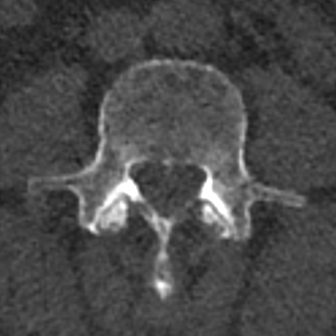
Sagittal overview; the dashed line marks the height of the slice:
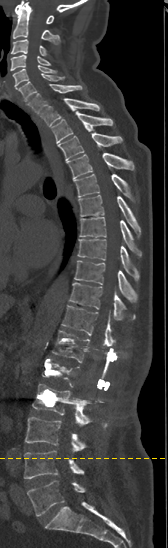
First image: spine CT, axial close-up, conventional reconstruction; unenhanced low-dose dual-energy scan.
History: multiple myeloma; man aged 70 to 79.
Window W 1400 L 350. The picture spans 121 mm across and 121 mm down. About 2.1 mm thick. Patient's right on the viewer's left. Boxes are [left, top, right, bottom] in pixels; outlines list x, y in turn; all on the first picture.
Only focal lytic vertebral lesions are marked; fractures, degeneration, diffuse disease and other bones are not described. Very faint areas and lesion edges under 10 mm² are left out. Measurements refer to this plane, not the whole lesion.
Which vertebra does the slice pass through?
Levels in the slice: L3 and L4.
Vertebra: [28, 57, 303, 259].
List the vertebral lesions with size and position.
No lytic lesion was outlined on this cut.